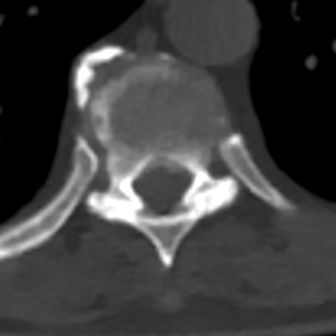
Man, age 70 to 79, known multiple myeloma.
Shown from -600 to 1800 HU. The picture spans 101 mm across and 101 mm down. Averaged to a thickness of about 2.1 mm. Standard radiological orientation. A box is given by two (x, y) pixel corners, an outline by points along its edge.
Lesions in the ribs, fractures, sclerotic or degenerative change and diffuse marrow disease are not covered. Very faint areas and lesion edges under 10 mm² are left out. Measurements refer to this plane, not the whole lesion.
Transverse CT image centered on the spine, virtual monoenergetic reconstruction at 40 keV; non-contrast, dual-layer spectral CT.
Region: thoracic spine.
Recorded lesions:
No lytic lesion was outlined on this cut.